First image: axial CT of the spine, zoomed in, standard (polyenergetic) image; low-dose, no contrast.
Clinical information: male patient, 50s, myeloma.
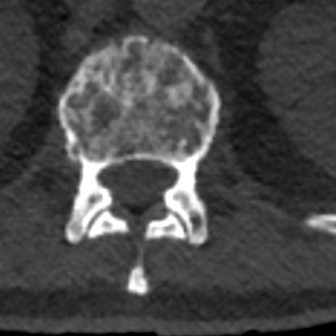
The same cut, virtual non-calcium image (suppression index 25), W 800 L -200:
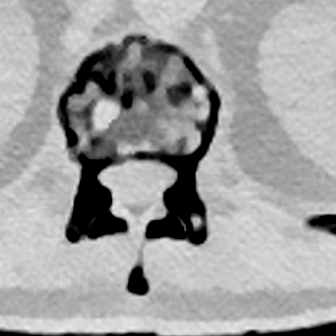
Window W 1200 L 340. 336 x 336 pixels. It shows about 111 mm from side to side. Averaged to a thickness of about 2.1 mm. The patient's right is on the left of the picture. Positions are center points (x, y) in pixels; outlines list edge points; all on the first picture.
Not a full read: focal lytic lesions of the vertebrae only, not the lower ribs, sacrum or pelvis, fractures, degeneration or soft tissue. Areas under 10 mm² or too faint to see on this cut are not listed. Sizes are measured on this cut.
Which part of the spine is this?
Region: thoracic and lumbar spine.
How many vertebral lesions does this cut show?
Three focal osteolytic lesions.
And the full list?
- Focal osteolytic lesion, 8 x 4 mm, at center (83, 136).
- Focal osteolytic lesion, 7 x 4 mm, at center (132, 54).
- Focal osteolytic lesion, 21 x 16 mm, seen as 2 separate areas, of which the first was measured, outline (196, 88) (206, 90) (206, 103) (209, 109) (203, 119) (192, 117) (194, 126) (200, 133) (200, 143) (188, 150) (184, 136) (176, 141) (166, 139) (166, 129) (156, 127) (155, 124) (172, 117) (166, 110) (168, 108) (177, 110) (189, 102) (198, 111) (201, 104) (192, 97) and center (170, 68).